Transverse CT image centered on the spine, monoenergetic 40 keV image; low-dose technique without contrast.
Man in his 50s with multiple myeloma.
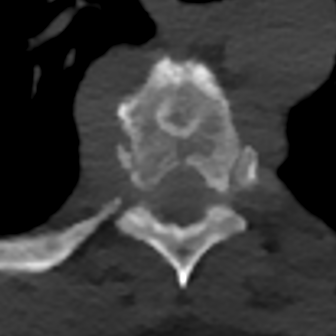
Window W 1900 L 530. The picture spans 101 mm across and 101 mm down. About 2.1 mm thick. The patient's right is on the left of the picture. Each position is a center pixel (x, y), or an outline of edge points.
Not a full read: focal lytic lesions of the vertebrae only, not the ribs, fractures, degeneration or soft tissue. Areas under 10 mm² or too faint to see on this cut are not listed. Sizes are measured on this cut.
Region: thoracic spine.
Spine lesions on this image:
Osteolytic lesion, 1.1 x 0.6 cm, at center (194, 148).
Summary: one osteolytic lesion.